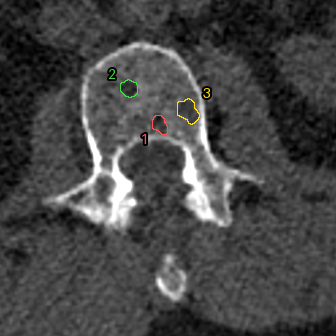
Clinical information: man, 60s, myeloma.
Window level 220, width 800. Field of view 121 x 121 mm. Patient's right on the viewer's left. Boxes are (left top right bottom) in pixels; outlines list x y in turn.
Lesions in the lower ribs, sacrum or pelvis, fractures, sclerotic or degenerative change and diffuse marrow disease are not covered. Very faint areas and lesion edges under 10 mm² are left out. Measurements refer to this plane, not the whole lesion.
Axial CT slice, enlarged on the vertebra, standard (polyenergetic) image; non-contrast, dual-layer spectral CT.
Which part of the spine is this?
The slice lies in the lumbar spine.
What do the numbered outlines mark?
1. 7 by 5 mm lytic lesion, at (153 116 166 133).
2. 6 by 5 mm lytic lesion, at (121 80 136 96).
3. 9 by 7 mm lytic lesion, at (178 99 198 123).